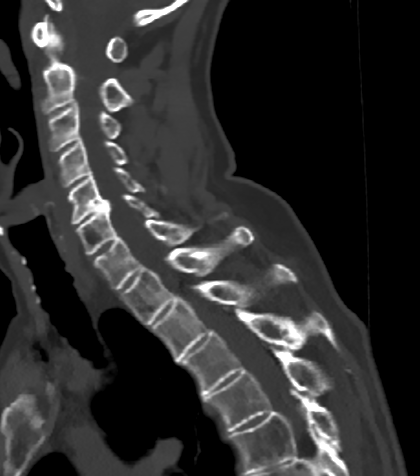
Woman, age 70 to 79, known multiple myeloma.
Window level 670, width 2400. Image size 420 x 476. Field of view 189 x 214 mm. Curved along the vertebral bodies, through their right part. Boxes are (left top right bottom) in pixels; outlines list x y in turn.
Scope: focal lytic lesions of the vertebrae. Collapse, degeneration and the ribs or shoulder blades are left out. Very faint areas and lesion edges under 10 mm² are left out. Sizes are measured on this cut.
Sagittal CT reformat of the spine, 40 keV virtual monoenergetic image; low-dose technique without contrast.
Vertebrae in view: C1 to T6.
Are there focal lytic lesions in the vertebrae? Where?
9 x 6 mm osteolytic lesion, at (84 227 99 244). Osteolytic lesion, 10 x 5 mm, at (261 324 281 337). 10 x 6 mm osteolytic lesion, at (232 403 247 422). Osteolytic lesion, 10 x 5 mm, at (251 450 271 461). 16 x 8 mm osteolytic lesion, outline (272 420 278 420 282 423 282 428 286 431 284 451 280 455 278 454 277 448 269 440 269 425).
In all, five osteolytic lesions on this image. Largest: 16 x 8 mm.